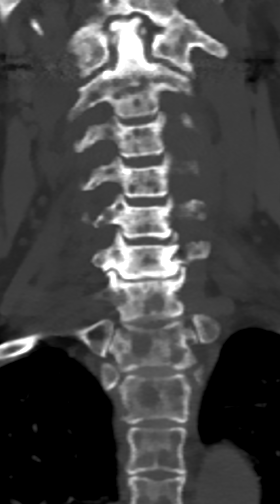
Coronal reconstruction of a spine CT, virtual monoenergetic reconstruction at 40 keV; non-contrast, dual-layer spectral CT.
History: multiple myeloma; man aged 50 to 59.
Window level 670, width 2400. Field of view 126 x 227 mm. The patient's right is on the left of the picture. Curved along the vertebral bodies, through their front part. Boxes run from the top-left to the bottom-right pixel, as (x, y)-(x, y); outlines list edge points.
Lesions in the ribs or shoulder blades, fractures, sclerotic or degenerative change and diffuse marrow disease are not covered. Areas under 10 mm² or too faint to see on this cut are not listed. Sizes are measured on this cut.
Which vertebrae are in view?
The image shows C1 to T4.
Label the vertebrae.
C1: (69, 15)-(227, 75); C2: (71, 21)-(190, 118); C3: (77, 115)-(190, 156); C4: (84, 156)-(170, 198); C5: (94, 195)-(203, 237); C6: (92, 232)-(210, 278); C7: (107, 272)-(184, 321); T1: (111, 322)-(194, 370); T2: (120, 374)-(189, 423); T3: (126, 428)-(185, 473); T4: (128, 477)-(184, 503)
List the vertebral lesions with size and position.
Focal osteolytic lesion, 17 mm, outline (141, 75) (145, 75) (148, 79) (147, 88) (132, 93) (121, 94) (118, 98) (114, 96) (120, 88) (119, 86) (113, 85) (114, 79) (128, 79) (126, 83) (127, 86) (137, 87) (141, 84) (138, 80).
Focal osteolytic lesion, 8 mm, at (133, 129)-(149, 135).
Focal osteolytic lesion, 4 mm, at (147, 178)-(155, 186).
Focal osteolytic lesion, 7 mm, at (139, 220)-(150, 231).
Focal osteolytic lesion, 6 mm, at (142, 258)-(155, 265).
Focal osteolytic lesion, 11 mm, at (143, 294)-(163, 313).
Focal osteolytic lesion, 12 mm, seen as 2 separate areas, of which the first was measured, (133, 333)-(152, 356) and (164, 345)-(185, 362).
Focal osteolytic lesion, 22 mm, at (137, 380)-(182, 410).
Focal osteolytic lesion, 24 mm, seen as 2 separate areas, of which the first was measured, outline (174, 432) (178, 432) (179, 435) (176, 451) (174, 453) (178, 463) (176, 466) (159, 465) (158, 454) (156, 452) (151, 456) (150, 464) (137, 464) (137, 459) (141, 458) (145, 451) (151, 452) (154, 449) (170, 450) (173, 445) (171, 435) and (133, 432)-(162, 444).
Focal osteolytic lesion, partly visible, seen as 2 separate areas, (154, 496)-(171, 503) and (137, 495)-(150, 503).